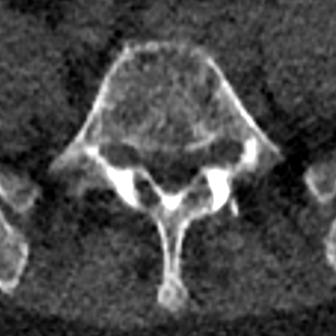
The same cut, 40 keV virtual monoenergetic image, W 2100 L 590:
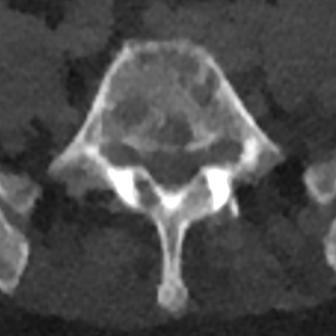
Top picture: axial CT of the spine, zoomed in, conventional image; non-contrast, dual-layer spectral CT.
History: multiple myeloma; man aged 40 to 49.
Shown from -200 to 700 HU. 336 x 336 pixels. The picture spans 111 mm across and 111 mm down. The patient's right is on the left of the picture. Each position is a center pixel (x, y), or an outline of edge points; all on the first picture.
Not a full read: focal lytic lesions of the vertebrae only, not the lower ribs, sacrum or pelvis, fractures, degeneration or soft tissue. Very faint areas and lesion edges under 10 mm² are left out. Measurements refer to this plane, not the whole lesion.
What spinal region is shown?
Lumbar spine.
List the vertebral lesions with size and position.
12 by 9 mm osteolytic lesion, at center (131, 110).
12 by 9 mm osteolytic lesion, at center (173, 130).
13 by 9 mm osteolytic lesion, in 2 parts (size of the first), outline (163, 51) (177, 51) (181, 57) (184, 55) (191, 57) (198, 64) (198, 70) (195, 73) (185, 71) (184, 82) (180, 83) (181, 72) (164, 60) and center (203, 89).